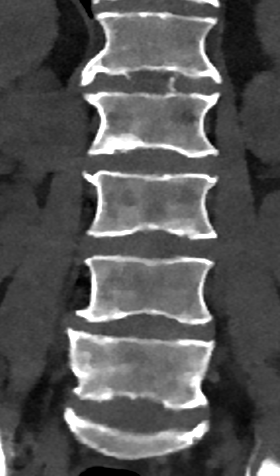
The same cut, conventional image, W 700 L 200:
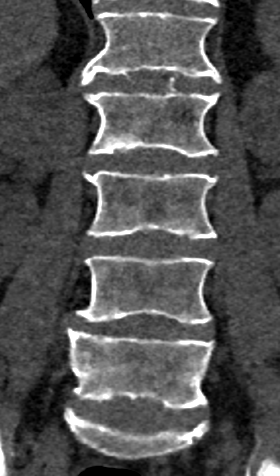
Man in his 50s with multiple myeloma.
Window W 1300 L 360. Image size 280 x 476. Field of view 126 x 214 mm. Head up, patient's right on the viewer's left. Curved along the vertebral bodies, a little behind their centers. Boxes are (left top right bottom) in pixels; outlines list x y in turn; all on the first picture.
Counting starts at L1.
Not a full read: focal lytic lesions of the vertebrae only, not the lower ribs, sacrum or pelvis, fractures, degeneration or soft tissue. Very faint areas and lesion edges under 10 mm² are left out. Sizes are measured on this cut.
First image: coronal reconstruction of a spine CT, monoenergetic 40 keV image; unenhanced low-dose dual-energy scan.
The image shows L1 to L5.
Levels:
L1: (82 12 220 83); L2: (86 92 218 156); L3: (84 171 216 237); L4: (76 257 212 323); L5: (68 330 212 408)
Lesions:
| Finding | Size | Location |
|---|---|---|
| lytic lesion | 7 x 5 mm | (182 110 196 123) |